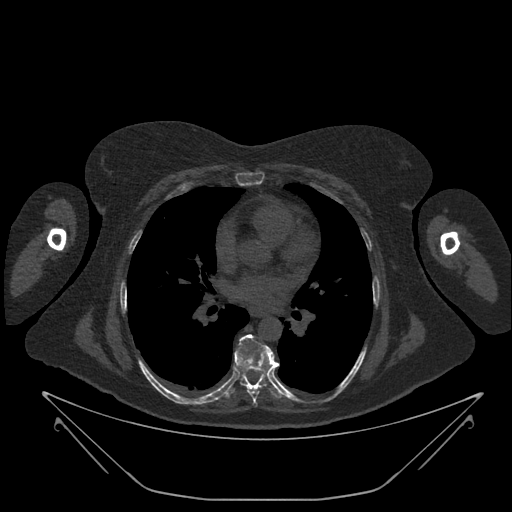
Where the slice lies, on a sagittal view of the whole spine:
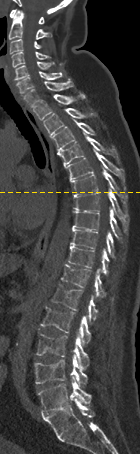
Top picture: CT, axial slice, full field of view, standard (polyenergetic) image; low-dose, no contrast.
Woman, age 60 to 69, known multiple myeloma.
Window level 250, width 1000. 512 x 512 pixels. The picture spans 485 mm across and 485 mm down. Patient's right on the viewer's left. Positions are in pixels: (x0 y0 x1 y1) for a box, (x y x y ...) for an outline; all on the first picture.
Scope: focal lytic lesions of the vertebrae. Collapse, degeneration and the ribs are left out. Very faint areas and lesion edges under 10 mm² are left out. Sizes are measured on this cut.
The slice cuts parts of T6 and T7.
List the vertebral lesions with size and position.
No lytic lesion is recorded on this cut.